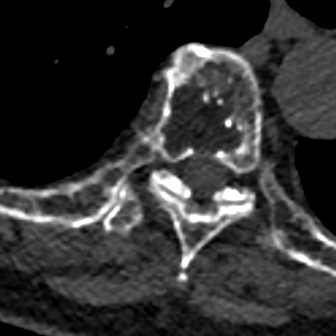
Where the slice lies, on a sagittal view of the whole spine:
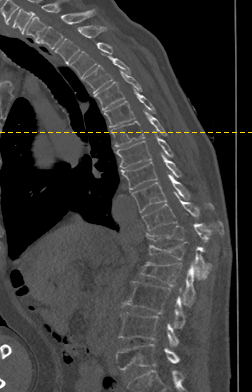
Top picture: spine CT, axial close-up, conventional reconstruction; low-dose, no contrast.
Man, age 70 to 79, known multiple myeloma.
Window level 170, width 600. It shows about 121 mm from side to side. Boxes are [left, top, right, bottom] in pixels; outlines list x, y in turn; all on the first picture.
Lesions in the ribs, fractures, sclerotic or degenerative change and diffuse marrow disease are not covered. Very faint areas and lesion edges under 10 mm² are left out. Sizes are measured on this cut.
The slice cuts parts of T7 and T8.
Vertebra: [150, 43, 262, 266].
Recorded lesions:
[{"label": "osteolytic lesion", "size": "38 by 27 mm", "location": "in 2 parts (size of the first), outline [235, 73, 241, 77, 243, 88, 233, 95, 233, 110, 223, 123, 234, 127, 241, 134, 241, 141, 232, 150, 196, 150, 189, 145, 168, 152, 163, 128, 171, 117, 174, 93, 182, 86, 194, 84, 200, 88, 204, 102, 215, 97, 221, 105, 220, 96, 234, 81] and [199, 62, 230, 74]", "density": "mean about -40 HU"}]